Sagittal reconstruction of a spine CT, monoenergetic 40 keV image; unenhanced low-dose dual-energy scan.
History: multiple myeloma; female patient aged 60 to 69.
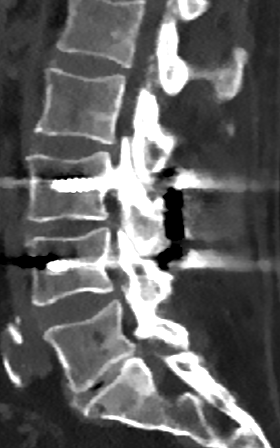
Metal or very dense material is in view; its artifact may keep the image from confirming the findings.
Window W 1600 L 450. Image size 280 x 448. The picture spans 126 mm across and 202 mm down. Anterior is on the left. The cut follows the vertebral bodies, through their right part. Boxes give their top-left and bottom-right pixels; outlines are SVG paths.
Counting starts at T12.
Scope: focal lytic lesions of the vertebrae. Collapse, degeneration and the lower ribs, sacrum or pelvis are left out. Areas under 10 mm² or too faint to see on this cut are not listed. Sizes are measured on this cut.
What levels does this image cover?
The image shows T12 to L5.
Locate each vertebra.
T12: x1=177 y1=0 x2=205 y2=20
L1: x1=57 y1=0 x2=245 y2=97
L2: x1=36 y1=68 x2=172 y2=182
L3: x1=26 y1=138 x2=164 y2=253
L4: x1=28 y1=229 x2=172 y2=315
L5: x1=44 y1=301 x2=187 y2=392
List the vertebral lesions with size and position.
- Focal lytic lesion, 6 mm, at x1=94 y1=332 x2=104 y2=343.